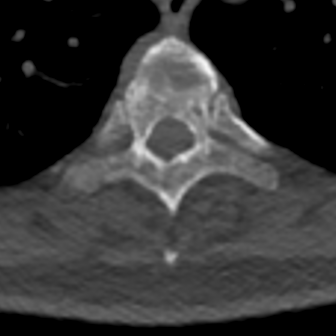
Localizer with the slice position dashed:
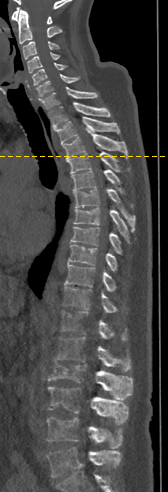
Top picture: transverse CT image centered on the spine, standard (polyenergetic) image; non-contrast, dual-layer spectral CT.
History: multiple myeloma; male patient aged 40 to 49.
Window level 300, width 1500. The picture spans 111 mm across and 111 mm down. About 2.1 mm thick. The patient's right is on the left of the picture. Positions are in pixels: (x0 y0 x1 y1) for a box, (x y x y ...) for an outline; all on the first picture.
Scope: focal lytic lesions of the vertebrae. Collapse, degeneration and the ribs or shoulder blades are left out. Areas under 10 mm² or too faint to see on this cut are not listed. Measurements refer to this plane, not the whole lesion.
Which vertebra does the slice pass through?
Levels in the slice: T3 and T4.
T4 lies at (70 71 275 211).
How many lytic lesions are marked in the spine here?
No focal lytic lesion is marked on this image.